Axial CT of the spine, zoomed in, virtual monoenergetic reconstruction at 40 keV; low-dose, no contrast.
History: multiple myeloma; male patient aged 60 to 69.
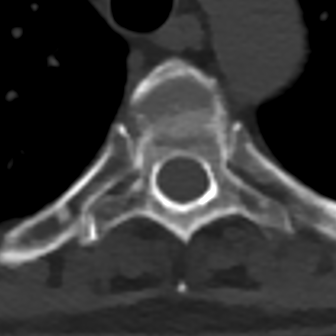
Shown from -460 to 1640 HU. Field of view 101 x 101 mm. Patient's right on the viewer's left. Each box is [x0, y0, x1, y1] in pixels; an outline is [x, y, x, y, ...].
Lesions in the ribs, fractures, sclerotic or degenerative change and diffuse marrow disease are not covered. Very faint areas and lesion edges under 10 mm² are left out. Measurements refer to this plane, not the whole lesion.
Region: thoracic spine.
The vertebra's cross-section is at [86, 109, 287, 239].
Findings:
No lytic lesion is recorded on this cut.